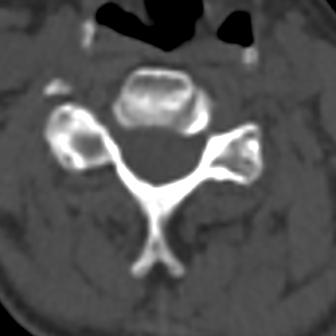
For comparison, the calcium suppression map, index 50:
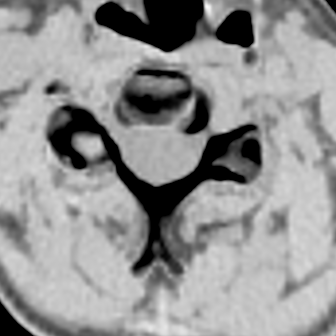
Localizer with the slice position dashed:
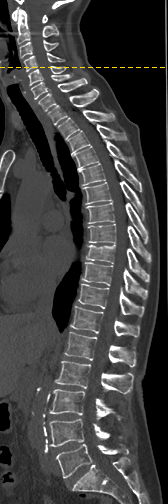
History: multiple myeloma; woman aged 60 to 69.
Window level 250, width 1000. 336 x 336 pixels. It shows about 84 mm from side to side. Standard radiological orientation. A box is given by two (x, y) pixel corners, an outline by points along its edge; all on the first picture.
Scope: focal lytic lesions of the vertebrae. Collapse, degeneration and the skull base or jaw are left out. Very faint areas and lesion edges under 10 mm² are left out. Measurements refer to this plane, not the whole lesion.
Top picture: spine CT, axial close-up, conventional image; unenhanced low-dose dual-energy scan.
Levels in the slice: C4 and C5.
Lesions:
No lytic lesion was outlined on this cut.